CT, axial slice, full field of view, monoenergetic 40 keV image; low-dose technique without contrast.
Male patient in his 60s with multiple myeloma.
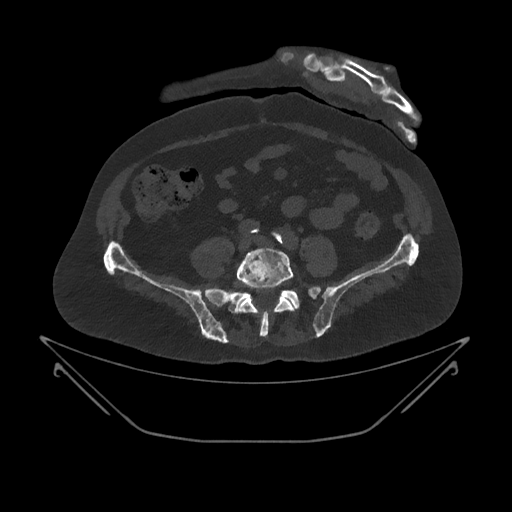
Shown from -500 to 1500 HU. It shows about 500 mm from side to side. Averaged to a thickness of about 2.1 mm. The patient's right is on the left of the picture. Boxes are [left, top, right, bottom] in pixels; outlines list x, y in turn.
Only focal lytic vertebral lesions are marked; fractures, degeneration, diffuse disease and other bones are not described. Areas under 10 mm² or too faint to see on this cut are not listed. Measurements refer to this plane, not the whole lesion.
Region: lumbar spine.
Vertebra: [237, 248, 293, 335].
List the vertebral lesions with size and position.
Focal lytic lesion, 5 x 4 mm, at [246, 269, 249, 273]. 7 x 4 mm focal lytic lesion, at [254, 256, 260, 260]. 24 x 14 mm focal lytic lesion, at [264, 250, 283, 268]. Focal lytic lesion, 6 x 3 mm, at [264, 278, 268, 281].
Summary: four focal lytic lesions. Largest: 24 x 14 mm.